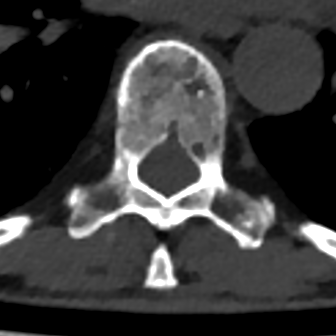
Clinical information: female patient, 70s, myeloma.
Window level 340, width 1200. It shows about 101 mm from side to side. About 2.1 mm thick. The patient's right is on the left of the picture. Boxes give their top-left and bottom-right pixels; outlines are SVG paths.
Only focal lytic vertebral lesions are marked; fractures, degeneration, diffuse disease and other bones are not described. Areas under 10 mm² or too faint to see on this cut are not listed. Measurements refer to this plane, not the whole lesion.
Axial CT of the spine, zoomed in, 40 keV virtual monoenergetic image; low-dose technique without contrast.
The slice lies in the thoracic spine.
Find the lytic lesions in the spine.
| Finding | Size | Location |
|---|---|---|
| focal lytic lesion | 1.2 x 0.9 cm | outline M188 57L196 58L197 70L194 78L201 79L207 85V91L199 89L190 94L185 85L194 79L173 77L175 72L183 69L181 64Z |